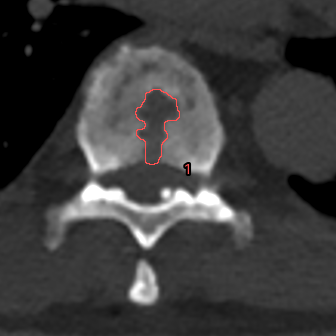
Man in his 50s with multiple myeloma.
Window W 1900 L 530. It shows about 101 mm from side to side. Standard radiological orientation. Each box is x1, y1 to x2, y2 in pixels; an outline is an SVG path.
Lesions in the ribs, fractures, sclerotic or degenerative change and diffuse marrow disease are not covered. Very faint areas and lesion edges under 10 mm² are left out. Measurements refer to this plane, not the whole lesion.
Transverse CT image centered on the spine, monoenergetic 40 keV image; non-contrast, dual-layer spectral CT.
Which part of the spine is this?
Region: thoracic spine.
Levels in the slice: T9 and T10.
The vertebra's cross-section is at x1=47 y1=47 x2=249 y2=248.
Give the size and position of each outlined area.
1. 2.2 x 1.2 cm focal lytic lesion, at x1=136 y1=90 x2=178 y2=163.